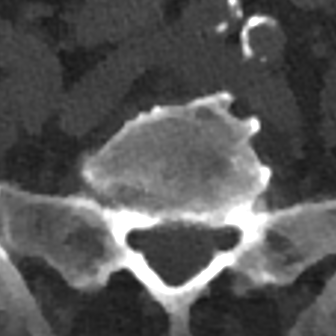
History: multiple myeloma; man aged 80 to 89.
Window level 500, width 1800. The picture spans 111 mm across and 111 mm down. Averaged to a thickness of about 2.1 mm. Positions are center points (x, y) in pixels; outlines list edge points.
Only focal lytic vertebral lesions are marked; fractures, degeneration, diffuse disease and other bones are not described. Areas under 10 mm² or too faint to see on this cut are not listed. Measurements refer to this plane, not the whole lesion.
Transverse CT image centered on the spine, 40 keV virtual monoenergetic image; low-dose technique without contrast.
Lumbar spine.
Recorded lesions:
No lytic lesion is recorded on this cut.